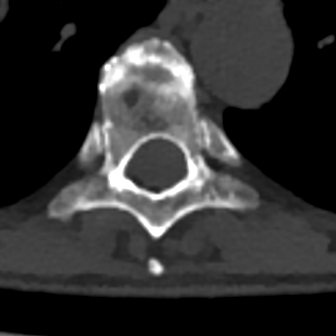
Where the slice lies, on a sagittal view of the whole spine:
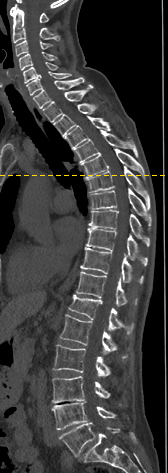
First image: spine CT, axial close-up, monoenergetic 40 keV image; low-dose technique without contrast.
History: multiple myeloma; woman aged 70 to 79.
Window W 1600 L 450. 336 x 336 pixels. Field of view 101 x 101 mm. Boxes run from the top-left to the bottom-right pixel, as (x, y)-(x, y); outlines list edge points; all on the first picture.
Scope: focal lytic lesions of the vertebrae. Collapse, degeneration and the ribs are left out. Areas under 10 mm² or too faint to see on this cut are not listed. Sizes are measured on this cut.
The slice cuts parts of T5 and T6.
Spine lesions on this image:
[{"label": "osteolytic lesion", "size": "6 x 4 mm", "location": "(124, 90)-(139, 108)"},
{"label": "osteolytic lesion", "size": "7 x 4 mm", "location": "(144, 117)-(167, 130)"}]